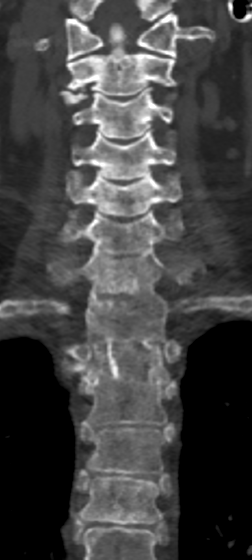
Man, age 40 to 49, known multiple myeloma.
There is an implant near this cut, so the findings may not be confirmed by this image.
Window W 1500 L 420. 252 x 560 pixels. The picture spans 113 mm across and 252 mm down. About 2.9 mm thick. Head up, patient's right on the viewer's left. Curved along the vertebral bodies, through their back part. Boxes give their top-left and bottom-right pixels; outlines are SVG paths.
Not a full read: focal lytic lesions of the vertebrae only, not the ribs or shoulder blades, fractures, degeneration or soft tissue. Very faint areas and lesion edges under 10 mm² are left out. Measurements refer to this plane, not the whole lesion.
Coronal CT reformat of the spine, conventional image; low-dose, no contrast.
Levels shown: C1 to T6.
Levels:
C1: x1=34 y1=12 x2=214 y2=59; C2: x1=66 y1=30 x2=175 y2=95; C3: x1=61 y1=87 x2=173 y2=139; C4: x1=72 y1=129 x2=175 y2=179; C5: x1=66 y1=171 x2=182 y2=215; C6: x1=60 y1=211 x2=183 y2=254; C7: x1=49 y1=248 x2=194 y2=292; T1: x1=85 y1=289 x2=167 y2=349; T2: x1=85 y1=340 x2=165 y2=401; T3: x1=90 y1=386 x2=167 y2=424; T4: x1=88 y1=428 x2=162 y2=474; T5: x1=81 y1=476 x2=160 y2=523; T6: x1=83 y1=527 x2=156 y2=559
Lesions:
Osteolytic lesion, 6 by 4 mm, at x1=121 y1=198 x2=134 y2=206.
Summary: one osteolytic lesion.